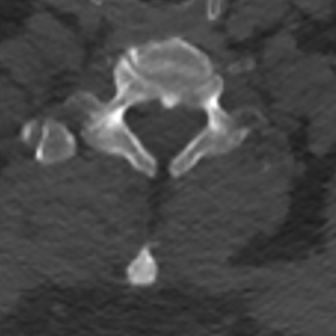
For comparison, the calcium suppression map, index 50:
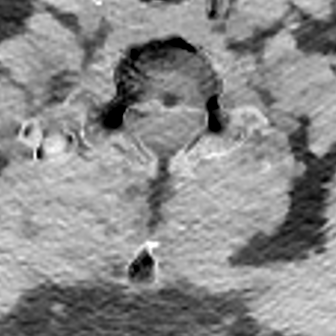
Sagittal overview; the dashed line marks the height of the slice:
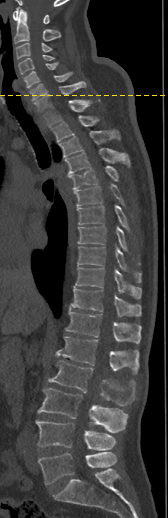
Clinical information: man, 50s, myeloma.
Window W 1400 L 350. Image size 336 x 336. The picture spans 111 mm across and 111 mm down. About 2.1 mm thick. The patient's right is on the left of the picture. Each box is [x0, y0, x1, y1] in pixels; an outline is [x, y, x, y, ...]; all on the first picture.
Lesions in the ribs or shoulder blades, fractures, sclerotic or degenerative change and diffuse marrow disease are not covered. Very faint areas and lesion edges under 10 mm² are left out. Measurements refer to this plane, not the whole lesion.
First image: axial CT slice, enlarged on the vertebra, conventional image; low-dose, no contrast.
Levels in the slice: C6, C7 and T1.
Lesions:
No lytic lesion was outlined on this cut.